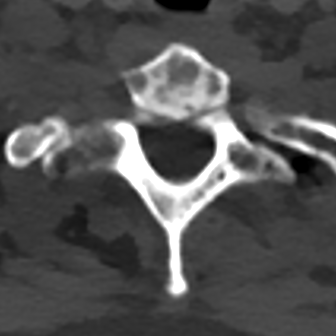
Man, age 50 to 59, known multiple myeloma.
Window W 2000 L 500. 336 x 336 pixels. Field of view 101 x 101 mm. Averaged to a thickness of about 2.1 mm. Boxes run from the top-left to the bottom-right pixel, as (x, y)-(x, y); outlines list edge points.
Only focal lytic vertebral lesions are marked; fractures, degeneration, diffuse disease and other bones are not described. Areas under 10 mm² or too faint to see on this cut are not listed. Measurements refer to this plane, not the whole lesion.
Axial CT slice, enlarged on the vertebra, monoenergetic 40 keV image; unenhanced low-dose dual-energy scan.
The slice lies in the cervical and thoracic spine.
Lesions:
Osteolytic lesion, 0.5 x 0.4 cm, at (130, 75)-(146, 87).
Osteolytic lesion, 1.0 x 0.8 cm, outline (173, 57) (180, 64) (192, 62) (197, 66) (197, 76) (190, 83) (177, 83) (170, 79) (167, 73) (167, 60).
Osteolytic lesion, 0.6 x 0.3 cm, at (208, 73)-(219, 93).